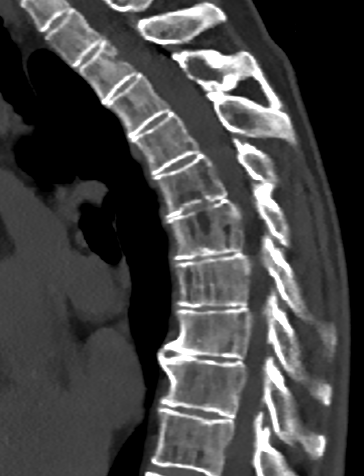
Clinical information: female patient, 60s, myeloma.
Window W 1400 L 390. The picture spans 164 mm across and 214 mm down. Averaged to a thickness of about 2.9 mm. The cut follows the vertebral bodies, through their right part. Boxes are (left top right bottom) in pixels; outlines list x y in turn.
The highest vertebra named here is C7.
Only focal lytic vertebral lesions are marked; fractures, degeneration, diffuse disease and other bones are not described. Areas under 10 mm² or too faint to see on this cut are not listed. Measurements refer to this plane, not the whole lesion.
Sagittal CT reformat of the spine, 40 keV virtual monoenergetic image; non-contrast, dual-layer spectral CT.
Levels shown: C7 to T10.
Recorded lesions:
Osteolytic lesion, 16 x 8 mm, at (188 58 220 79). Osteolytic lesion, 12 x 5 mm, in 2 parts (size of the first), (178 190 202 202) and (197 168 212 189). 11 x 6 mm osteolytic lesion, in 2 parts (size of the first), (196 211 210 234) and (188 224 195 238). Osteolytic lesion, 7 x 3 mm, at (223 224 229 238). Osteolytic lesion, 15 x 6 mm, in 3 parts (size of the first), (184 269 198 301), (204 272 209 298) and (212 270 216 282). Osteolytic lesion, 12 x 6 mm, at (192 318 206 343). 14 x 6 mm osteolytic lesion, in 3 parts (size of the first), (180 370 196 398), (212 377 226 391) and (203 384 211 394). Osteolytic lesion, 21 x 7 mm, outline (170 416 172 417 172 425 168 429 168 435 176 437 174 443 178 453 176 459 163 461 162 457 164 453 168 452 168 456 170 457 172 451 172 448 167 446 164 441 164 436 167 431 167 422). Osteolytic lesion, 4 x 3 mm, at (186 432 193 440). Osteolytic lesion, 5 x 3 mm, at (197 451 203 460).
Total: ten osteolytic lesions. Largest: 21 x 7 mm.